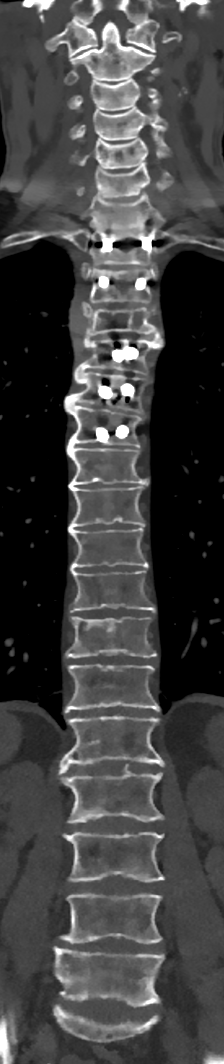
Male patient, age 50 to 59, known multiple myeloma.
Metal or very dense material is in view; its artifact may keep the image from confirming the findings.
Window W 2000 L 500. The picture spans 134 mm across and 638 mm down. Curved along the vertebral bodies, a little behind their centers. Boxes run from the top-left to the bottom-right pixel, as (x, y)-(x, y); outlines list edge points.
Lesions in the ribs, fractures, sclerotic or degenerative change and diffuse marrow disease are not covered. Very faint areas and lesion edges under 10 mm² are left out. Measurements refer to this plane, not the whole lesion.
Spine CT, coronal reformat, 40 keV virtual monoenergetic image; unenhanced low-dose dual-energy scan.
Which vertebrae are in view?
Levels shown: C1 to L5.
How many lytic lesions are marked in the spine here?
14 focal lytic lesions.
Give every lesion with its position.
Focal lytic lesion, 9 by 5 mm, at (108, 44)-(116, 56).
Focal lytic lesion, 5 by 3 mm, at (115, 152)-(121, 157).
Focal lytic lesion, 7 by 4 mm, at (132, 173)-(142, 179).
Focal lytic lesion, 6 by 4 mm, at (95, 202)-(102, 210).
Focal lytic lesion, 7 by 6 mm, at (139, 202)-(148, 213).
Focal lytic lesion, 15 by 9 mm, seen as 2 separate areas, of which the first was measured, (106, 313)-(126, 328) and (134, 312)-(142, 326).
Focal lytic lesion, 11 by 7 mm, at (85, 458)-(101, 470).
Focal lytic lesion, 7 by 4 mm, at (123, 499)-(132, 505).
Focal lytic lesion, 19 by 11 mm, at (83, 577)-(105, 605).
Focal lytic lesion, 19 by 7 mm, at (88, 675)-(119, 687).
Focal lytic lesion, 4 by 3 mm, at (73, 753)-(77, 759).
Focal lytic lesion, 12 by 9 mm, at (122, 732)-(137, 750).
Focal lytic lesion, 10 by 6 mm, at (88, 842)-(98, 855).
Focal lytic lesion, 11 by 6 mm, at (140, 914)-(149, 931).